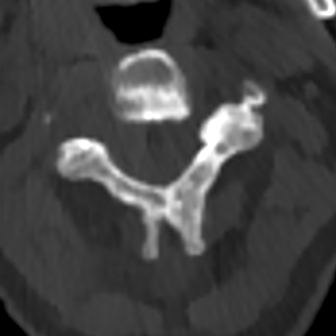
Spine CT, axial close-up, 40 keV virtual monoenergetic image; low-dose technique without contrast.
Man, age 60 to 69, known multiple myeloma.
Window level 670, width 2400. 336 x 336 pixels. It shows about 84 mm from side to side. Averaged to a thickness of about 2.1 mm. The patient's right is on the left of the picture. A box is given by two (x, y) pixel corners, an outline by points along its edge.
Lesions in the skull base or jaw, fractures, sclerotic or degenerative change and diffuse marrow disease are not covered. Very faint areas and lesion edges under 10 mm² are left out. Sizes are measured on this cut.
Levels in the slice: C2 and C3.
C2 lies at (59, 50)-(266, 258).
Spine lesions on this image:
No lytic lesion was outlined on this cut.